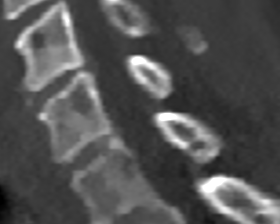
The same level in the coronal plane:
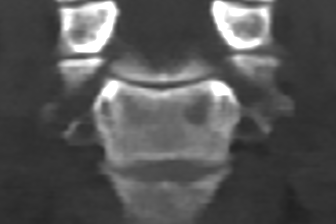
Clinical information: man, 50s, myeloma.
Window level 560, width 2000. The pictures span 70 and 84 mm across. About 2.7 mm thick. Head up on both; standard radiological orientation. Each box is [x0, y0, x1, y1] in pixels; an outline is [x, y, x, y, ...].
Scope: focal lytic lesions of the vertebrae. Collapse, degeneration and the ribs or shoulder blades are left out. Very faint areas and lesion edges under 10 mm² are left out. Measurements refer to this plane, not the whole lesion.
Sagittal and coronal CT close-ups of one vertebra, 40 keV virtual monoenergetic image; unenhanced low-dose dual-energy scan.
The pictures show the cervical and thoracic spine.
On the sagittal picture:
- Osteolytic lesion, 0.5 x 0.3 cm, at [33, 31, 46, 47].
- Osteolytic lesion, 0.9 x 0.5 cm, outline [78, 87, 83, 88, 90, 100, 92, 119, 86, 119, 73, 108, 70, 97].
- Osteolytic lesion, partly visible, at [145, 209, 174, 223].
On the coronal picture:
Osteolytic lesion, 0.8 x 0.6 cm, outline [202, 95, 208, 100, 206, 114, 201, 125, 193, 125, 185, 116, 185, 107, 193, 105, 195, 98].
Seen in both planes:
The lesion at [70, 87, 93, 119] (sagittal) is the one at [185, 95, 208, 125] (coronal): 6 mm front to back, 6 mm side to side, 8 mm tall.